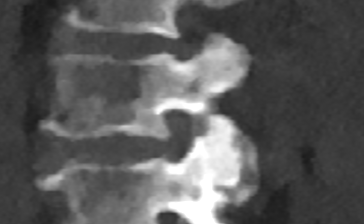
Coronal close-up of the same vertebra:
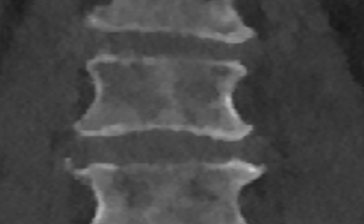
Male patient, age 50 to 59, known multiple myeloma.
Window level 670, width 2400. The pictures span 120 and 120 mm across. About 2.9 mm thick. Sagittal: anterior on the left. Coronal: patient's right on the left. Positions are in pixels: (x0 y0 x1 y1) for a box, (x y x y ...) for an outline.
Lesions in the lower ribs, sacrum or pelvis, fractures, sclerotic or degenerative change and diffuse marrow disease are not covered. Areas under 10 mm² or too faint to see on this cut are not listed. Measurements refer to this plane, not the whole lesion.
Two enlarged CT reformats of a vertebra, sagittal then coronal, virtual monoenergetic reconstruction at 40 keV; unenhanced low-dose dual-energy scan.
Region: lumbar spine.
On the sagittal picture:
| Finding | Size | Location |
|---|---|---|
| lytic lesion | partly visible | (80 0 97 19) |
| lytic lesion | 23 x 14 mm | (74 62 140 104) |
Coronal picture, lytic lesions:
| Label | Size on this cut | Position |
|---|---|---|
| lytic lesion | 18 x 14 mm | (95 62 145 103) |
| lytic lesion | 9 x 7 mm | outline (132 182 143 183 147 186 136 199 134 206 128 205 128 192 121 189) |
| lytic lesion | 11 x 5 mm | (190 180 218 202) |
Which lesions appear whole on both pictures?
The lesion at (74 62 140 104) (sagittal) is the one at (95 62 145 103) (coronal): 22 mm front to back, 17 mm side to side, 14 mm tall.